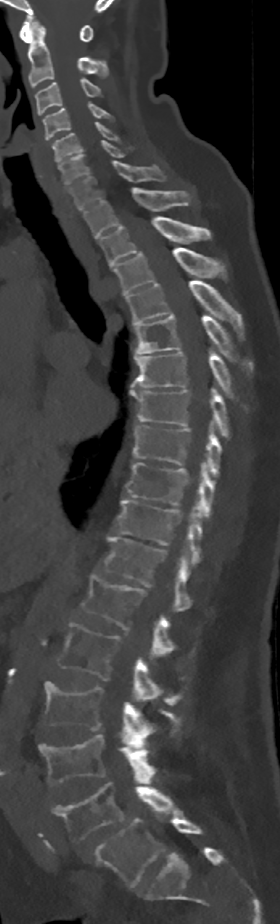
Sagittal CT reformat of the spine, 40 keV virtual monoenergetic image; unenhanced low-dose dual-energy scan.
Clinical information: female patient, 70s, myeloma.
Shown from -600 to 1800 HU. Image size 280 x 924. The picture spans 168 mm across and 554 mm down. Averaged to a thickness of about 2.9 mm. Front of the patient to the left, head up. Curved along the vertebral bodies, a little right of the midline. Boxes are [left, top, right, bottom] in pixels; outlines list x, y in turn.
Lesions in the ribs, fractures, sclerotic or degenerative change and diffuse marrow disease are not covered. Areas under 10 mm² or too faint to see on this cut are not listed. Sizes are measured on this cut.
Levels shown: C1 to L5.
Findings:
[{"label": "focal lytic lesion", "size": "8 x 7 mm", "location": "[33, 55, 44, 66]"},
{"label": "focal lytic lesion", "size": "4 x 3 mm", "location": "[63, 164, 69, 168]"},
{"label": "focal lytic lesion", "size": "16 x 12 mm", "location": "[146, 324, 169, 347]"},
{"label": "focal lytic lesion", "size": "6 x 3 mm", "location": "[149, 402, 158, 406]"},
{"label": "focal lytic lesion", "size": "15 x 5 mm", "location": "[143, 473, 166, 480]"},
{"label": "focal lytic lesion", "size": "5 x 3 mm", "location": "[135, 507, 142, 512]"},
{"label": "focal lytic lesion", "size": "16 x 10 mm", "location": "[93, 581, 112, 601]"},
{"label": "focal lytic lesion", "size": "7 x 3 mm", "location": "[72, 636, 79, 644]"},
{"label": "focal lytic lesion", "size": "6 x 4 mm", "location": "[98, 795, 105, 804]"}]